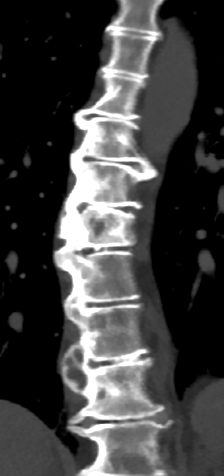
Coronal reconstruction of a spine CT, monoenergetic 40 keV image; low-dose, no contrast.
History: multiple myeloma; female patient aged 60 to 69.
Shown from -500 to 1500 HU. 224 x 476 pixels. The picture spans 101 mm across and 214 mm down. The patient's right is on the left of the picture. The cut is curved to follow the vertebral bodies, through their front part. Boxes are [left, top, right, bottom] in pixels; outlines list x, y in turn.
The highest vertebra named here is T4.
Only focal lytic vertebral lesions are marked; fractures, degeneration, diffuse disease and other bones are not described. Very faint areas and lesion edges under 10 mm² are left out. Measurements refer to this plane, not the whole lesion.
Levels shown: T4 to L1.
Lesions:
- Focal lytic lesion, 6 by 5 mm, at [92, 222, 104, 233].
- Focal lytic lesion, 15 by 6 mm, seen as 2 separate areas, of which the first was measured, [66, 358, 85, 388] and [74, 349, 81, 361].